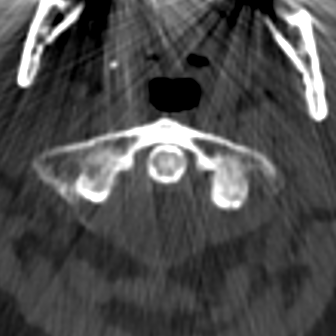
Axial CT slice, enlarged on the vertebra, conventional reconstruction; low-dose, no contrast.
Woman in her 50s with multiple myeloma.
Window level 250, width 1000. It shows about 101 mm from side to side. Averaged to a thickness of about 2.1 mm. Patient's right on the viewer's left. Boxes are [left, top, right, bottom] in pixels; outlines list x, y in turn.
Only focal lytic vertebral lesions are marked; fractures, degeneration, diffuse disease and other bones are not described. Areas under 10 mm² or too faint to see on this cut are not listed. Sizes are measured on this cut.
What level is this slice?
Levels in the slice: C1 and C2.
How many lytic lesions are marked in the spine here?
No lytic lesion was outlined on this cut.